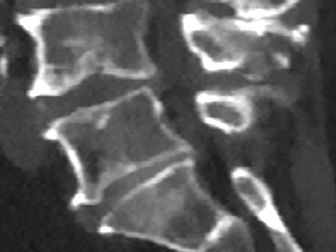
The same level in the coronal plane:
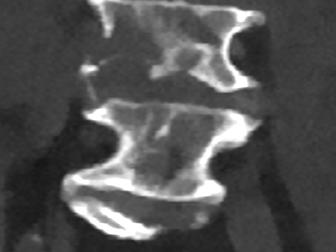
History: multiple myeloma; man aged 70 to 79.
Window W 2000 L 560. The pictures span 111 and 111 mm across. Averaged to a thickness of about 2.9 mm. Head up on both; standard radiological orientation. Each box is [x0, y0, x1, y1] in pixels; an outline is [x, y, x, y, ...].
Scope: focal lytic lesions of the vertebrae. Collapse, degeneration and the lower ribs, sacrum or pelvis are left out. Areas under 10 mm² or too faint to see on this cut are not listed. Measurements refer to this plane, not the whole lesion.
Sagittal and coronal CT close-ups of one vertebra, monoenergetic 40 keV image; unenhanced low-dose dual-energy scan.
The pictures show the lumbar spine.
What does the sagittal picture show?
- 12 x 8 mm focal osteolytic lesion, at [48, 40, 73, 73].
- 13 x 6 mm focal osteolytic lesion, outline [79, 145, 84, 145, 99, 153, 96, 164, 97, 177, 94, 181, 89, 174, 88, 161, 77, 150].
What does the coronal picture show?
23 x 16 mm focal osteolytic lesion, in 2 parts (size of the first), [105, 10, 160, 71] and outline [178, 7, 191, 10, 218, 37, 219, 45, 198, 41, 191, 34, 189, 27, 183, 31, 179, 25, 181, 18, 176, 12].
12 x 5 mm focal osteolytic lesion, outline [175, 145, 183, 149, 181, 166, 175, 169, 170, 179, 166, 179, 164, 176, 169, 168, 175, 167, 168, 160, 171, 156, 170, 149].
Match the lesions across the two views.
The lesion at [77, 145, 99, 181] (sagittal) is the one at [164, 145, 183, 179] (coronal): 7 mm front to back, 6 mm side to side, 12 mm tall.